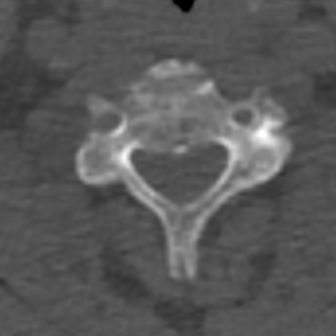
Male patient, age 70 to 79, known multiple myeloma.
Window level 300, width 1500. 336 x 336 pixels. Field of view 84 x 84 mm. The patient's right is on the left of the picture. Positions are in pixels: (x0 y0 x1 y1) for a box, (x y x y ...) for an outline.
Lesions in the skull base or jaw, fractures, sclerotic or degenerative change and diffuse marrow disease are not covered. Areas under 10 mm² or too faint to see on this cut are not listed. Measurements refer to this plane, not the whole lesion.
Axial CT slice, enlarged on the vertebra, conventional image; non-contrast, dual-layer spectral CT.
The slice lies in the cervical spine.
Vertebra: (76 79 290 277).
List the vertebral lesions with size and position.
No lytic lesion is recorded on this cut.